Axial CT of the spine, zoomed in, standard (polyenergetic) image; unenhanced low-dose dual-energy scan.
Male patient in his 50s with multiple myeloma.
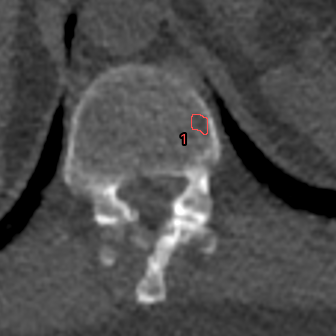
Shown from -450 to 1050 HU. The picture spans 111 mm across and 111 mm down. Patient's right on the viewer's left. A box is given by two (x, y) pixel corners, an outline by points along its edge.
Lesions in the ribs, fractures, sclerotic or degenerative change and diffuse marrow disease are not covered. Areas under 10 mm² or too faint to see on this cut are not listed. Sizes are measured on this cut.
The slice lies in the thoracic spine.
Vertebra: (65, 64)-(221, 265).
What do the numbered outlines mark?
1. Focal osteolytic lesion, 7 mm, at (192, 115)-(206, 133).